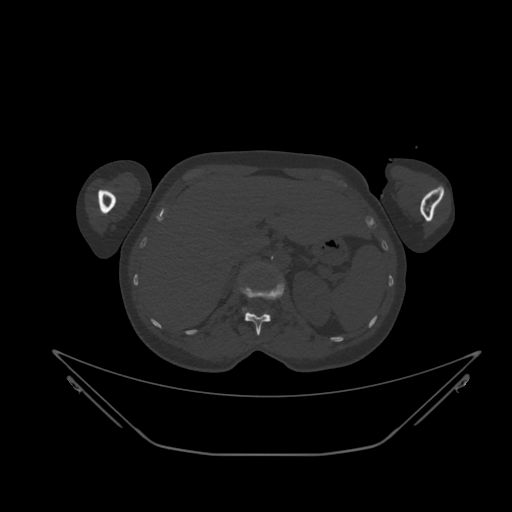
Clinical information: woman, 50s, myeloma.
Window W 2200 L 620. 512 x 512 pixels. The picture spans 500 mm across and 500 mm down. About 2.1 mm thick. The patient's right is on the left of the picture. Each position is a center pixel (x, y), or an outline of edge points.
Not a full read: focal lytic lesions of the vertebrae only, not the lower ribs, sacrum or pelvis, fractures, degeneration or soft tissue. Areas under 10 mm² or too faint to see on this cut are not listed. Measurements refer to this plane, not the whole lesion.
Transverse CT image of the body, conventional image; low-dose, no contrast.
The slice lies in the lumbar spine.
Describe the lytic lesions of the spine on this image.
No focal lytic lesion is marked on this image.